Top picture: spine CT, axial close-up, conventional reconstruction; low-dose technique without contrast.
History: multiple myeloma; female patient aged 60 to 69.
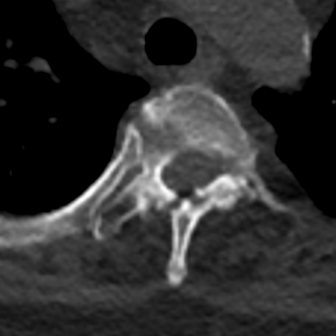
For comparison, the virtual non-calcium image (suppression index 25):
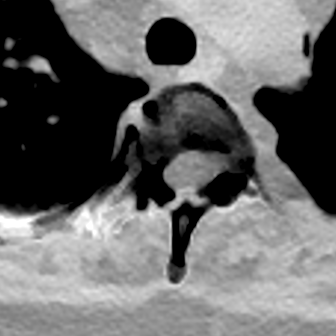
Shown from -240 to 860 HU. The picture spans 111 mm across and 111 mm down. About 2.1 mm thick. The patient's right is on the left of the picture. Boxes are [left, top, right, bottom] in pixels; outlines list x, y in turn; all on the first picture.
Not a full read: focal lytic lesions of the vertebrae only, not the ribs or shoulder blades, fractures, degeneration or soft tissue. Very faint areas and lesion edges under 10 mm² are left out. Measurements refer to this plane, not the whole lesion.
The slice lies in the thoracic spine.
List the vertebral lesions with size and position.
No lytic lesion was outlined on this cut.